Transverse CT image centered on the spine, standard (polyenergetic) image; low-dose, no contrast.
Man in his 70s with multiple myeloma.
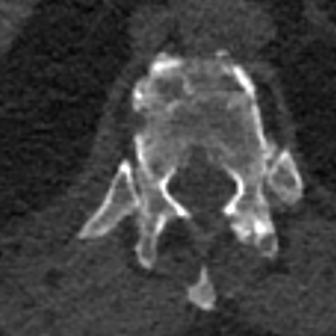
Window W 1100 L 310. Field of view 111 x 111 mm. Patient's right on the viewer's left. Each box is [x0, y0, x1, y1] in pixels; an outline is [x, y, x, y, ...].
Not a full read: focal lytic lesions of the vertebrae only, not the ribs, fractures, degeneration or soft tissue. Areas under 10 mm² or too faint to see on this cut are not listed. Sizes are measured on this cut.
Thoracic spine.
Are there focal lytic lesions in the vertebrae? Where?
Focal lytic lesion, 5 mm, at [136, 115, 144, 128]. Focal lytic lesion, 10 mm, at [157, 79, 182, 99]. 7 mm focal lytic lesion, at [222, 76, 238, 90].
Total: three focal lytic lesions. Largest: 10 mm.